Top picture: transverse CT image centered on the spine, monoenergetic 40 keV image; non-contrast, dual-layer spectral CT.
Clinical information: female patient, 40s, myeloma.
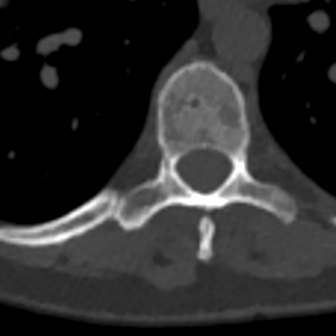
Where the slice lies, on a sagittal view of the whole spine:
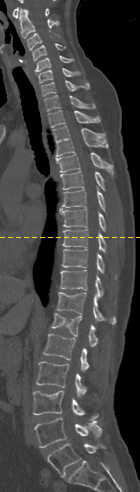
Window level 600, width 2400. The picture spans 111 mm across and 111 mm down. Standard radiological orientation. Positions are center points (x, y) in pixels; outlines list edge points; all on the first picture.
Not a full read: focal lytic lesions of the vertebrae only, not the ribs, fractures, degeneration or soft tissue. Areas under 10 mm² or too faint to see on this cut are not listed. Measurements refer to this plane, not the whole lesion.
Levels in the slice: T8 and T9.
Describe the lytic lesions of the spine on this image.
Focal osteolytic lesion, 9 by 6 mm, at center (227, 116).